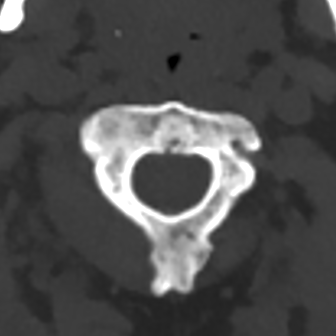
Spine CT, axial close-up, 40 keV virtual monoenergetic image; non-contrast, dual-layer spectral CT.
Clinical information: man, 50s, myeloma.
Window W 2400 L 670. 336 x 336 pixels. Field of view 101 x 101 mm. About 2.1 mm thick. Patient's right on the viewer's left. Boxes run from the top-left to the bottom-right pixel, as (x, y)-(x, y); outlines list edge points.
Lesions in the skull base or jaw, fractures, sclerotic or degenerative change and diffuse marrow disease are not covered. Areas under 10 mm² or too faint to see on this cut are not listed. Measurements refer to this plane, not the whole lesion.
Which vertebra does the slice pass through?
Level: C2.
Vertebra: (83, 102)-(261, 296).
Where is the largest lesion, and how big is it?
No lytic lesion was outlined on this cut.